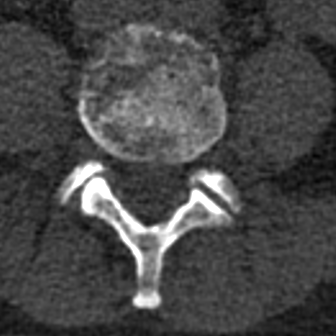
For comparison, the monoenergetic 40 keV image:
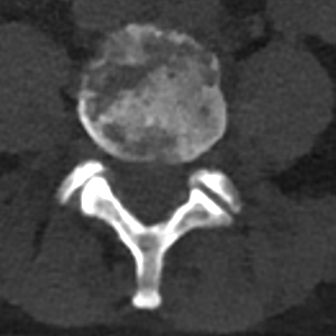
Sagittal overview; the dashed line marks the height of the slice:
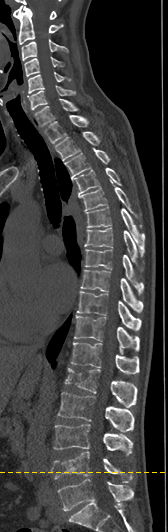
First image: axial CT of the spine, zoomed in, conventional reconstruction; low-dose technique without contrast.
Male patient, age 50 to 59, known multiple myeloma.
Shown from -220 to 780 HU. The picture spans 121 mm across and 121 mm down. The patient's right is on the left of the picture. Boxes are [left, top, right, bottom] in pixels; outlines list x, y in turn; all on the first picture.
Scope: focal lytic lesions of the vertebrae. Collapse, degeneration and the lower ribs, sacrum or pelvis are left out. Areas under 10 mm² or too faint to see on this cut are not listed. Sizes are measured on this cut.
Levels in the slice: L4 and L5.
Spine lesions on this image:
- Osteolytic lesion, 23 by 14 mm, seen as 5 separate areas, of which the first was measured, outline [107, 62, 124, 66, 124, 89, 117, 91, 117, 98, 107, 106, 106, 112, 100, 113, 95, 120, 92, 120, 89, 113, 94, 109, 94, 104, 90, 102, 90, 99, 96, 93, 87, 86, 87, 81, 90, 71, 94, 82, 106, 85, 107, 73, 99, 73, 97, 69], outline [162, 38, 167, 46, 170, 42, 175, 44, 186, 43, 194, 49, 190, 56, 185, 50, 183, 55, 178, 58, 175, 54, 171, 55, 173, 63, 171, 68, 173, 76, 171, 78, 169, 78, 169, 66, 167, 64, 157, 66, 156, 54, 154, 52, 149, 53, 143, 47, 144, 43, 155, 44], [202, 60, 214, 84], [130, 68, 135, 87] and [112, 40, 119, 56].
- Osteolytic lesion, 15 by 10 mm, seen as 2 separate areas, of which the first was measured, outline [149, 127, 152, 127, 154, 136, 157, 135, 160, 139, 175, 138, 175, 140, 162, 144, 157, 153, 147, 151, 143, 154, 137, 154, 136, 143, 148, 135] and [105, 122, 129, 151].